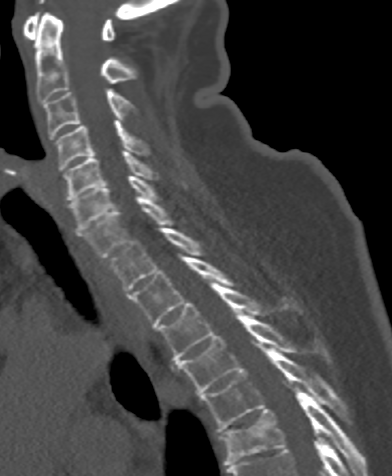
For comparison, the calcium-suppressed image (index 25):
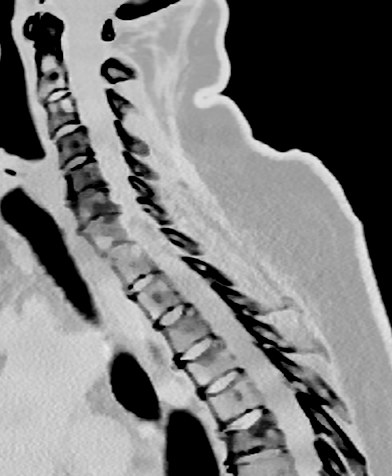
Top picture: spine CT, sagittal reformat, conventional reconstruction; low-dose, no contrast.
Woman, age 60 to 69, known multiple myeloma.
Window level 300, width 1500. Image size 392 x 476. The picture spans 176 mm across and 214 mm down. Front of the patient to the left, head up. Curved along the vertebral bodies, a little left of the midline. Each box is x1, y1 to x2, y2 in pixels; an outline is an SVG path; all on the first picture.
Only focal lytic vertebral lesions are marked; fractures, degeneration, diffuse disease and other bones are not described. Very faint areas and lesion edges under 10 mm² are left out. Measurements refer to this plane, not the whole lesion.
Vertebrae in view: C1 to T7.
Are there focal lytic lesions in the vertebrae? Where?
8 by 6 mm lytic lesion, at x1=41 y1=56 x2=55 y2=71. 6 by 4 mm lytic lesion, at x1=61 y1=100 x2=72 y2=111. 6 by 4 mm lytic lesion, at x1=80 y1=207 x2=89 y2=218. Lytic lesion, 13 by 5 mm, at x1=140 y1=293 x2=158 y2=318. 10 by 7 mm lytic lesion, at x1=169 y1=332 x2=188 y2=350; about 60 HU inside. Lytic lesion, 11 by 6 mm, at x1=188 y1=363 x2=207 y2=382; about 90 HU inside. 11 by 6 mm lytic lesion, at x1=213 y1=397 x2=230 y2=419; about 50 HU inside. Lytic lesion, 5 by 4 mm, at x1=246 y1=373 x2=255 y2=381.
In all, eight lytic lesions on this image. The largest measures 13 by 5 mm.